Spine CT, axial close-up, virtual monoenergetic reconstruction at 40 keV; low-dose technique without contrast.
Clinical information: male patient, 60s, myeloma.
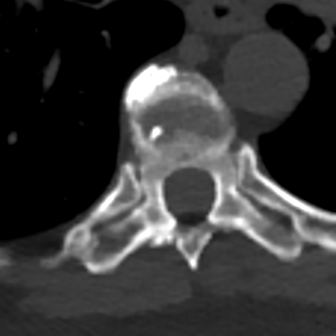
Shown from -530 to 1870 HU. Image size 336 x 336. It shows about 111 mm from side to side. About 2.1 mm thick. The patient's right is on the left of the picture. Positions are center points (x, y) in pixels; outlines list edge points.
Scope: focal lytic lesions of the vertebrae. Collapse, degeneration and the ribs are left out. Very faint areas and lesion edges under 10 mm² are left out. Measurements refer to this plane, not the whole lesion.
The slice lies in the thoracic spine.
Lesions:
No lytic lesion is recorded on this cut.